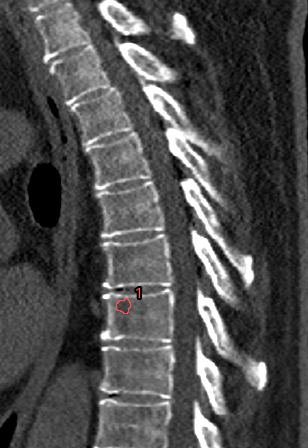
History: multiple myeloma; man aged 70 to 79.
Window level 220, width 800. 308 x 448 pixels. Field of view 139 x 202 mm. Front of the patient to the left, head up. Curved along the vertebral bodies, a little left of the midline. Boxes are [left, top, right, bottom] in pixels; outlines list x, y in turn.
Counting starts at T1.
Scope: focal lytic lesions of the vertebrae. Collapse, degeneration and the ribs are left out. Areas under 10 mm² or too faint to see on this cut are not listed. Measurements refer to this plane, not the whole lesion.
Sagittal CT reformat of the spine, conventional reconstruction; non-contrast, dual-layer spectral CT.
Vertebrae in view: T1 to T10.
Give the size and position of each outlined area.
1. 6 mm lytic lesion, at [117, 299, 129, 312].